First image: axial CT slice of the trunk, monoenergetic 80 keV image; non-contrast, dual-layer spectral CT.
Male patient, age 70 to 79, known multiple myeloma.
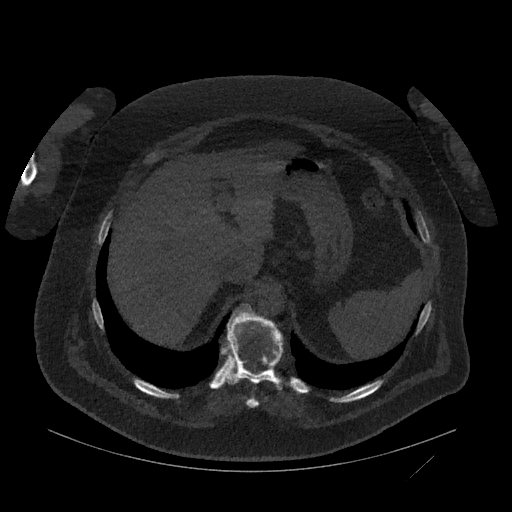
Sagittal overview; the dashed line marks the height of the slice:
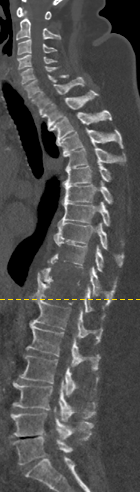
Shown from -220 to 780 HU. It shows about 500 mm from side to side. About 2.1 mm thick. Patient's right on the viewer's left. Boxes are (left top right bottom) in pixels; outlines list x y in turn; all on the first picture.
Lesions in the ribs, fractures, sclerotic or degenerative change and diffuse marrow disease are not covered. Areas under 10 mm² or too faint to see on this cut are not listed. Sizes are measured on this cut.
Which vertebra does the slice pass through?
Levels in the slice: T10, T11 and T12.
T11 lies at (227 304 282 389).
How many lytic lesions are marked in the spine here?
One lytic lesion.
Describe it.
Lytic lesion, 30 x 19 mm, outline (248 340 249 342 252 340 255 344 258 343 259 345 266 344 267 346 264 349 266 350 266 353 262 353 260 357 242 359 239 356 240 354 242 357 246 357 247 355 240 350 243 348 243 346).